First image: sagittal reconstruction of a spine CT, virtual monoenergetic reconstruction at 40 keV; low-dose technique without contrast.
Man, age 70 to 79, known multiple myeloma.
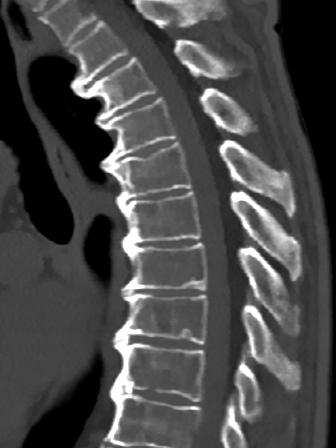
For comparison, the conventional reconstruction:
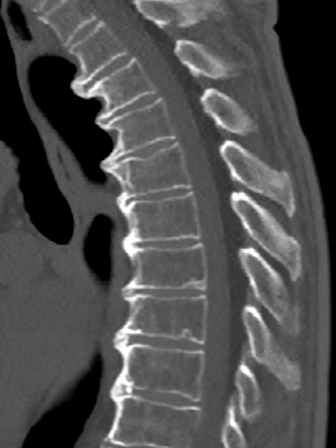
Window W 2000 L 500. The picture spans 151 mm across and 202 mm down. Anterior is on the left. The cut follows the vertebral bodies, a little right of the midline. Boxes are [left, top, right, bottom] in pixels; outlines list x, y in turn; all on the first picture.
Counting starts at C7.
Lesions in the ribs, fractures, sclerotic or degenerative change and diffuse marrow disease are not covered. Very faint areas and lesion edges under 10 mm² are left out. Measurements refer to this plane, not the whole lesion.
Vertebrae in view: C7 to T10.
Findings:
11 mm lytic lesion, at [155, 309, 170, 331]. 10 mm lytic lesion, at [126, 400, 144, 418].
Total: two lytic lesions.